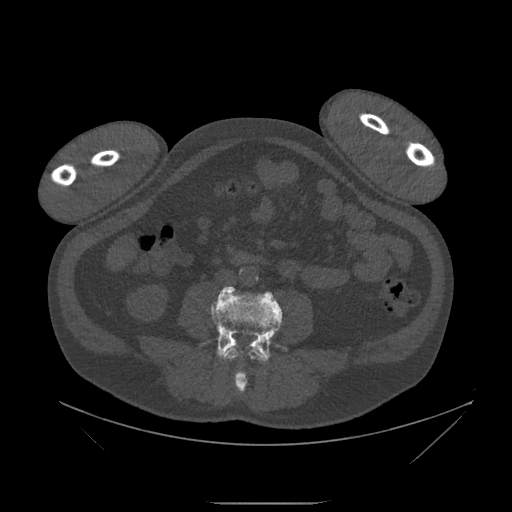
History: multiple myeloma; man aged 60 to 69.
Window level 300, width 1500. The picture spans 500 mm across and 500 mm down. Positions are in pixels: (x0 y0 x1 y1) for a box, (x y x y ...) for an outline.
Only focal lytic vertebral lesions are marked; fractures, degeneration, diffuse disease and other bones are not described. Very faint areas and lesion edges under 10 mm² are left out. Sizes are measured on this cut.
Axial CT slice of the trunk, conventional reconstruction; low-dose, no contrast.
Region: lumbar spine.
The slice cuts parts of L3 and L4.
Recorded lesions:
19 x 7 mm focal lytic lesion, in 3 parts (size of the first), (235 324 253 330), (223 321 231 327) and (258 328 261 332); mean about 0 HU.
In all, one focal lytic lesion on this image.